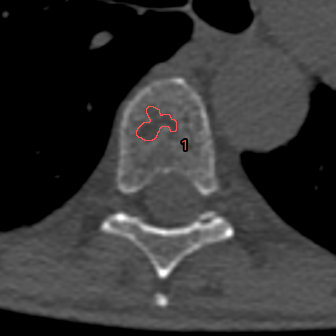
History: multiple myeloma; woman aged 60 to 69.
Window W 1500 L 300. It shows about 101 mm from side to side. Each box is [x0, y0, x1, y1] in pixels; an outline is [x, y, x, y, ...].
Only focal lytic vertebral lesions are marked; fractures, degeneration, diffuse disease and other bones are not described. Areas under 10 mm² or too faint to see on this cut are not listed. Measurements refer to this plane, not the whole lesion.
Axial CT slice, enlarged on the vertebra, standard (polyenergetic) image; non-contrast, dual-layer spectral CT.
The slice lies in the thoracic spine.
The slice passes through T6.
Vertebra: [101, 79, 233, 277].
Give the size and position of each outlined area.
1. 12 x 9 mm osteolytic lesion, outline [149, 107, 158, 110, 160, 116, 168, 115, 175, 122, 175, 129, 171, 130, 168, 125, 161, 125, 153, 138, 145, 139, 139, 136, 138, 129, 151, 121, 147, 112]; about -40 HU inside.